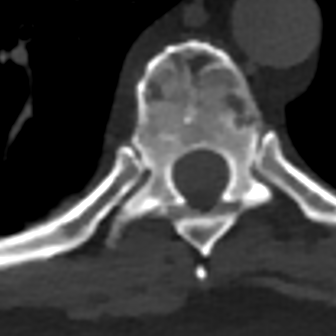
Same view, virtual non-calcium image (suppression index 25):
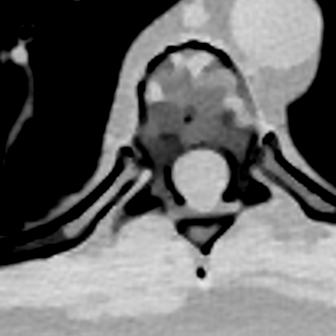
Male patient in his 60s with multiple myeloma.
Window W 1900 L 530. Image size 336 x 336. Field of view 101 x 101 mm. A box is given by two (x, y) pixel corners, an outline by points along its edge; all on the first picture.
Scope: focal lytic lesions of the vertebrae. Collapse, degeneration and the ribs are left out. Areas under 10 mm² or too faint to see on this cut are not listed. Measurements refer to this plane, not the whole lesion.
Top picture: transverse CT image centered on the spine, virtual monoenergetic reconstruction at 40 keV; low-dose technique without contrast.
The slice lies in the thoracic spine.
Recorded lesions:
Focal lytic lesion, 6 x 6 mm, at (145, 82)-(163, 100). Focal lytic lesion, 12 x 6 mm, outline (172, 53) (179, 53) (185, 59) (207, 56) (209, 60) (196, 73) (188, 65) (179, 71) (174, 65). Focal lytic lesion, 6 x 4 mm, at (226, 95)-(242, 112).
Total: three focal lytic lesions. The largest measures 12 x 6 mm.